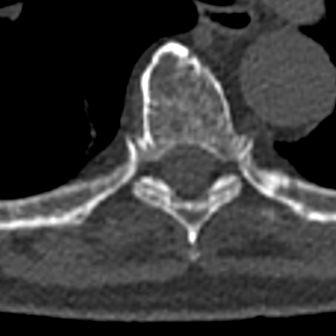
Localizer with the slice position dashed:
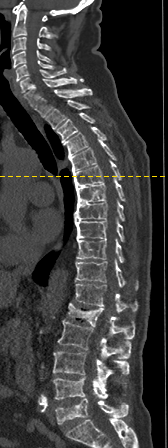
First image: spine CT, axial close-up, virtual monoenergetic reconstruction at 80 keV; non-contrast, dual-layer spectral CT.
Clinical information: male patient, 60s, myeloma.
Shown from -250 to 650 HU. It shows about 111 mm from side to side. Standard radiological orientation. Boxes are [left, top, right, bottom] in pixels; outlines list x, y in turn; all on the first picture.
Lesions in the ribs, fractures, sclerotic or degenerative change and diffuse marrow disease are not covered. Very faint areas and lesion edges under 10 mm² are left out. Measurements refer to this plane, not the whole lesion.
The slice cuts parts of T6 and T7.
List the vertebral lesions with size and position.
- 14 mm osteolytic lesion, in 2 parts (size of the first), [150, 55, 175, 95] and [179, 74, 192, 84].